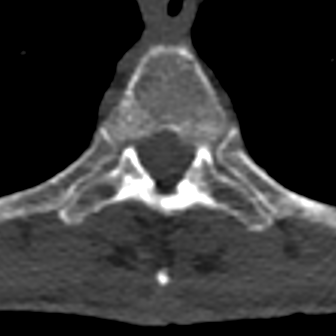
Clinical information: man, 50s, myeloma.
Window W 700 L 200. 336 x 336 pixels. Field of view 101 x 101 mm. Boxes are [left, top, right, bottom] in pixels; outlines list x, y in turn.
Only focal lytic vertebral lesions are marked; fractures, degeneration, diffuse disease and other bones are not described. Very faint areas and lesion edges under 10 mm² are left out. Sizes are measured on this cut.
Axial CT slice, enlarged on the vertebra, virtual monoenergetic reconstruction at 80 keV; low-dose, no contrast.
Thoracic spine.
Recorded lesions:
No lytic lesion is recorded on this cut.